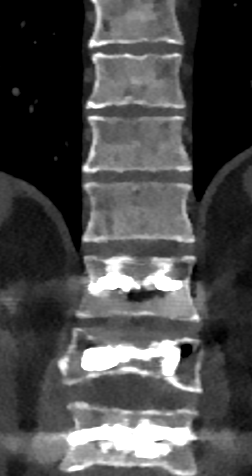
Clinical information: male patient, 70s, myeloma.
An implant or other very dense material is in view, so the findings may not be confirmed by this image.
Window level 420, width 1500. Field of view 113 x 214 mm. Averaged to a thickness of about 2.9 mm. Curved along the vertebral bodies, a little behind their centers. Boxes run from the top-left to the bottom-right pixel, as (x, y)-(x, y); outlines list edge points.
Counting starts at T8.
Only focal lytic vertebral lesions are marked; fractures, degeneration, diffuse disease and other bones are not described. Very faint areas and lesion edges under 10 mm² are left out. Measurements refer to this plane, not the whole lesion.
Spine CT, coronal reformat, 40 keV virtual monoenergetic image; non-contrast, dual-layer spectral CT.
Levels shown: T8 to L2.
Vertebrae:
T8: (88, 0)-(183, 46); T9: (87, 54)-(185, 107); T10: (84, 116)-(191, 170); T11: (82, 183)-(194, 241); T12: (77, 255)-(198, 320); L1: (60, 328)-(202, 391); L2: (60, 402)-(197, 475)
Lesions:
- 6 mm osteolytic lesion, at (101, 19)-(111, 30).
- 8 mm osteolytic lesion, at (158, 64)-(170, 78).